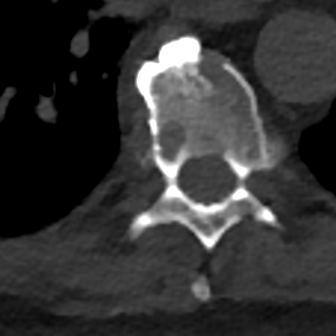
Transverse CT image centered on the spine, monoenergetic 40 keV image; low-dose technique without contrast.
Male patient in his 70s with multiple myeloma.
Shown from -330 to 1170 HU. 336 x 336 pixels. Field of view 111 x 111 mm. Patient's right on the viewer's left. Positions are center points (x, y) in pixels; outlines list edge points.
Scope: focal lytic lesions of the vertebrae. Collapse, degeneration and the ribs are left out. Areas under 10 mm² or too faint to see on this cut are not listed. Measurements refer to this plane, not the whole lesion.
The slice lies in the thoracic spine.
Lesions:
| Label | Size on this cut | Position |
|---|---|---|
| osteolytic lesion | 13 mm | center (172, 140) |
| osteolytic lesion | 26 mm | outline (202, 61) (213, 61) (219, 64) (226, 78) (233, 80) (244, 89) (244, 94) (250, 101) (249, 122) (246, 122) (241, 114) (231, 110) (231, 106) (239, 103) (239, 98) (231, 92) (227, 79) (223, 78) (218, 84) (213, 83) (201, 74) (198, 65) |